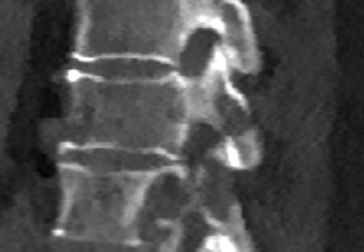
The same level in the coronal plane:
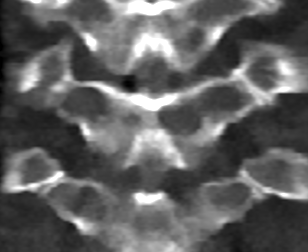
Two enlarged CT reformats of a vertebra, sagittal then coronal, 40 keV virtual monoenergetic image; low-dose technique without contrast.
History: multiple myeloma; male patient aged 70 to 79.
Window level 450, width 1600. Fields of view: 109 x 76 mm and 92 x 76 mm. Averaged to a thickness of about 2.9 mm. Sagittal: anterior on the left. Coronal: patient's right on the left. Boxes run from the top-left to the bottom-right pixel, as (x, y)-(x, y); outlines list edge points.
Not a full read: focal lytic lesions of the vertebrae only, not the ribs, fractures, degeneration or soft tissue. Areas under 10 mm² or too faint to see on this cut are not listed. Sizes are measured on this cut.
The pictures show the thoracic spine.
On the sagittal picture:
12 x 6 mm focal osteolytic lesion, in 2 parts (size of the first), (89, 32)-(126, 51) and (92, 10)-(104, 22).
12 x 6 mm focal osteolytic lesion, at (69, 103)-(93, 143).
22 x 11 mm focal osteolytic lesion, in 3 parts (size of the first), (138, 174)-(179, 244), (203, 162)-(222, 214) and outline (100, 178) (106, 179) (109, 191) (114, 187) (120, 189) (119, 193) (108, 196) (106, 204) (95, 197) (95, 192) (101, 184).
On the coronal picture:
10 x 5 mm focal osteolytic lesion, at (162, 110)-(195, 125).